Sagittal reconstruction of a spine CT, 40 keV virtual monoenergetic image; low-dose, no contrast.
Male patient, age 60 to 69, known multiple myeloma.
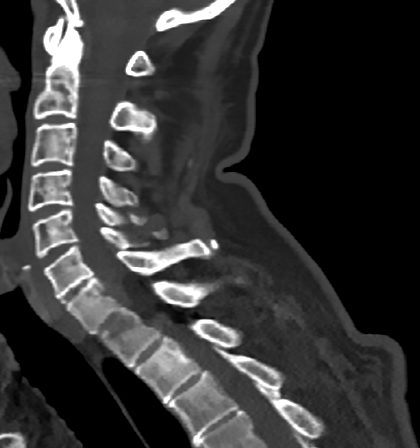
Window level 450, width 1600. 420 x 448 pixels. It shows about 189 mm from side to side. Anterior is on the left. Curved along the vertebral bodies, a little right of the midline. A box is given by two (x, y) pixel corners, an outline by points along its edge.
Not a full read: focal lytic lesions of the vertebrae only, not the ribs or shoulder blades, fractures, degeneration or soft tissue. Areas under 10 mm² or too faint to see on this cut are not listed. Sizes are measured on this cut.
Levels shown: C1 to T4.
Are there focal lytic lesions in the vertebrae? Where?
| Finding | Size | Location |
|---|---|---|
| focal osteolytic lesion | 6 by 4 mm | seen as 2 separate areas, of which the first was measured, (58, 85)-(69, 97) and (61, 101)-(71, 110) |
| focal osteolytic lesion | 6 by 3 mm | (37, 147)-(43, 158) |
| focal osteolytic lesion | 6 by 5 mm | (33, 192)-(43, 204) |
| focal osteolytic lesion | 7 by 4 mm | (39, 224)-(47, 239) |
| focal osteolytic lesion | 12 by 6 mm | (109, 319)-(132, 337) |